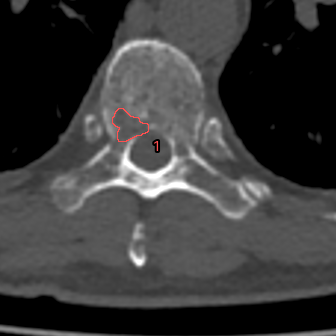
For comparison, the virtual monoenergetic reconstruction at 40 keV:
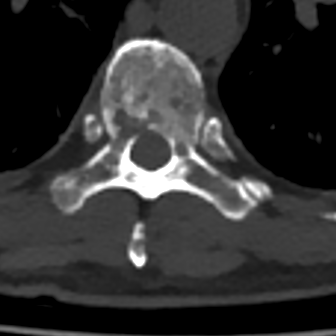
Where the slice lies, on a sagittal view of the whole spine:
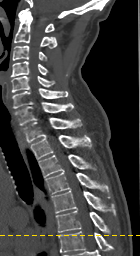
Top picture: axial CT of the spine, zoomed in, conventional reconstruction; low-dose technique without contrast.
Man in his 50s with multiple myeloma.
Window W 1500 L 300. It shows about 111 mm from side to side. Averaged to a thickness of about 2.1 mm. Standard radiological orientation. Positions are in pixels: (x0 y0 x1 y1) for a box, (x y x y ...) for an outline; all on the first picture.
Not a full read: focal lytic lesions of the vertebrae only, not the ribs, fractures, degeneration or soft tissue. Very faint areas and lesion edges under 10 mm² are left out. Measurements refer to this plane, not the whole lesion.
Levels in the slice: T6 and T7.
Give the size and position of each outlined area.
1. Osteolytic lesion, 1.2 x 1.0 cm, outline (119 109 130 117 137 118 140 123 146 124 147 130 125 140 119 140 120 127 113 122); about 80 HU inside.